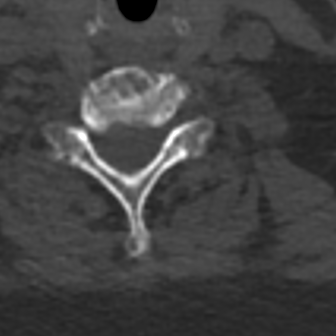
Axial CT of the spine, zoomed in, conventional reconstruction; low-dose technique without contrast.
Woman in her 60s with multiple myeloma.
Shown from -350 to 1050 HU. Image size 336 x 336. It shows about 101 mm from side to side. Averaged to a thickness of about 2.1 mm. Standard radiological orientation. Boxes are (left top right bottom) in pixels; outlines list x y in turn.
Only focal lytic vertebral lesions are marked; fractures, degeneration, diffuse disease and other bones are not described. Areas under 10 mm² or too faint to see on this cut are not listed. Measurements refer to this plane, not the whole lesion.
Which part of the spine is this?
Region: cervical spine.
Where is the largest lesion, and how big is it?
Lytic lesion, 4 by 3 mm, at (135 80 146 91).